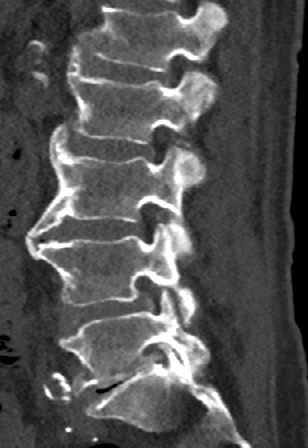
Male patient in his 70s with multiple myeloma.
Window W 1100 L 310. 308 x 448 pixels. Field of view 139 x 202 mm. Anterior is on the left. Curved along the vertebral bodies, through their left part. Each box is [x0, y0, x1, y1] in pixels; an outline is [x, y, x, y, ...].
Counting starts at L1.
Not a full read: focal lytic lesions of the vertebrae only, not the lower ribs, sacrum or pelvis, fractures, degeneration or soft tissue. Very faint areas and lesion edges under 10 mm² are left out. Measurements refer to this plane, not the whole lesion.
Spine CT, sagittal reformat, conventional image; low-dose technique without contrast.
Levels shown: L1 to L5.
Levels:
L1: [74, 1, 223, 72]
L2: [68, 59, 215, 143]
L3: [28, 127, 203, 252]
L4: [26, 224, 196, 323]
L5: [60, 291, 209, 388]
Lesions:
No lytic lesion is recorded on this cut.